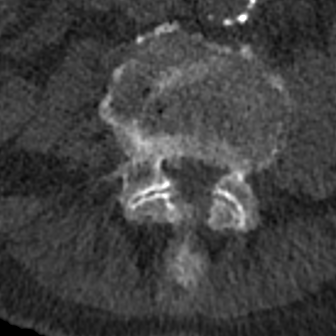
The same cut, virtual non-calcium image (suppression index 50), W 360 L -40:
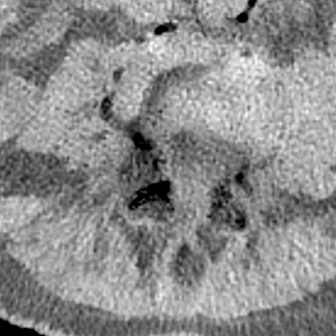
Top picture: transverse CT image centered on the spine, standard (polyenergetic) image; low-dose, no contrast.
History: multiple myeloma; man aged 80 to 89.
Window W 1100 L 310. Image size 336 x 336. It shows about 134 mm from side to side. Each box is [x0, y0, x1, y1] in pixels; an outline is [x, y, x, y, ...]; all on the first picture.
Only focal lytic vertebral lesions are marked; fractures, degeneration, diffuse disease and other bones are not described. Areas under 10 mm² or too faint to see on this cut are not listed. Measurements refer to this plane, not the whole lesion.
The slice lies in the lumbar spine.
The slice cuts parts of L3 and L4.
The vertebra's cross-section is at [99, 23, 270, 229].
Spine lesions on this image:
No focal lytic lesion is marked on this image.